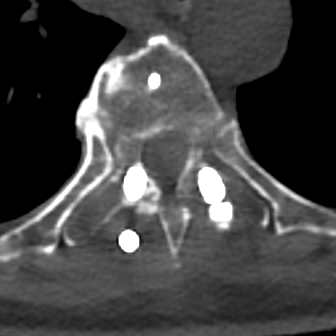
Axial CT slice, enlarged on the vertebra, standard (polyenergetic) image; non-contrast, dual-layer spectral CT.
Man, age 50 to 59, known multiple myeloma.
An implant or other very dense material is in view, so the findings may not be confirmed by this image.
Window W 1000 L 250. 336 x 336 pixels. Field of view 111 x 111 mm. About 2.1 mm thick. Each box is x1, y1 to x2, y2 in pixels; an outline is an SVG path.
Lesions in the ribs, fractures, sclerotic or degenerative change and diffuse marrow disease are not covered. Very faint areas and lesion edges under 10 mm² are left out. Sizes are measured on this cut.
Region: thoracic spine.
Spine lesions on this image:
No lytic lesion was outlined on this cut.